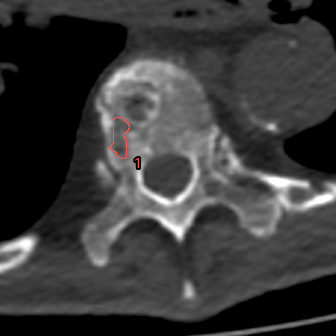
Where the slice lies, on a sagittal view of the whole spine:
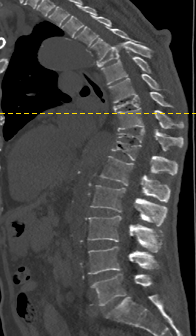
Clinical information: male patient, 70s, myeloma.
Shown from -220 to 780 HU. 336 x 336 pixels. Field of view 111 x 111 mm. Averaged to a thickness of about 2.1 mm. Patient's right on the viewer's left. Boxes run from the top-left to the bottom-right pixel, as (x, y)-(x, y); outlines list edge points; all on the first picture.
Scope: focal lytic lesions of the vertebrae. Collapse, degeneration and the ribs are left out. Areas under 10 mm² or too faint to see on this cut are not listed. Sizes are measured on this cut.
First image: axial CT slice, enlarged on the vertebra, standard (polyenergetic) image; unenhanced low-dose dual-energy scan.
Level: T10.
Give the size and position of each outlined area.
1. Focal osteolytic lesion, 13 x 5 mm, at (111, 118)-(128, 157).